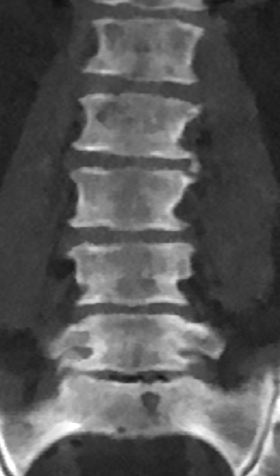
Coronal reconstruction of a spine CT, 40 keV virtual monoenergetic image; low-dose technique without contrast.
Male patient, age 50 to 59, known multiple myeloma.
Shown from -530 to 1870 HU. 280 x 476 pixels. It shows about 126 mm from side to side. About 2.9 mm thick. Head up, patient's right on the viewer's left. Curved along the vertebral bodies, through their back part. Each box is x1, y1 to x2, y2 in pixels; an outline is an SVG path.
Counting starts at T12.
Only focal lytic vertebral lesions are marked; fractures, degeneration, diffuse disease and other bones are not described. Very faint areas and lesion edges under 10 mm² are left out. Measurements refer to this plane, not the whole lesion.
The image shows T12 to L5.
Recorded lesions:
No focal lytic lesion is marked on this image.